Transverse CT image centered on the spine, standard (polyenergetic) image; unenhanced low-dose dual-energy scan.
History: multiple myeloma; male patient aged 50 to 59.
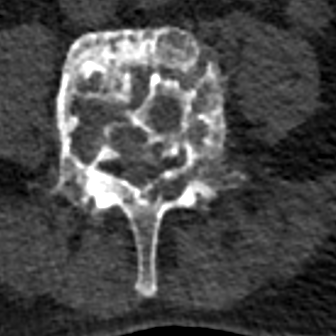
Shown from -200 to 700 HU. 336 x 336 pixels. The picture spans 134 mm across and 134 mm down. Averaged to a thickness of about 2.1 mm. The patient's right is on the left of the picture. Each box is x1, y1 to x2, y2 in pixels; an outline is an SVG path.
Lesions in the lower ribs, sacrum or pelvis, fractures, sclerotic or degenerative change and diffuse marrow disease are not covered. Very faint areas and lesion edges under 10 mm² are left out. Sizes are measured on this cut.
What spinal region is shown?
The slice lies in the lumbar spine.
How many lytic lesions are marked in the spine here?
Five focal lytic lesions.
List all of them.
- Focal lytic lesion, 8 x 4 mm, at x1=65 y1=181 x2=81 y2=198.
- Focal lytic lesion, 26 x 20 mm, seen as 2 separate areas, of which the first was measured, outline M75 98L91 100L97 105H106L114 110L119 118L100 126V133L93 143V157L90 160H82L72 147V133L81 123L79 116L70 111Z and x1=111 y1=127 x2=146 y2=158; attenuation near 30 HU.
- Focal lytic lesion, 17 x 7 mm, seen as 2 separate areas, of which the first was measured, x1=128 y1=69 x2=149 y2=109 and x1=79 y1=76 x2=99 y2=90; attenuation near 50 HU.
- Focal lytic lesion, 34 x 11 mm, outline M195 164L198 165V172L201 174L207 173L211 165L216 166L222 171L229 169L225 177L226 183L223 184L219 180L213 181L207 177L191 176L186 179L183 189L171 199H165L161 193L154 198L149 194L155 184L161 181H172L180 176H187Z; attenuation near 50 HU.
- Focal lytic lesion, 9 x 5 mm, at x1=191 y1=122 x2=203 y2=143.